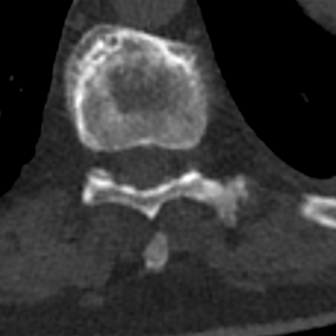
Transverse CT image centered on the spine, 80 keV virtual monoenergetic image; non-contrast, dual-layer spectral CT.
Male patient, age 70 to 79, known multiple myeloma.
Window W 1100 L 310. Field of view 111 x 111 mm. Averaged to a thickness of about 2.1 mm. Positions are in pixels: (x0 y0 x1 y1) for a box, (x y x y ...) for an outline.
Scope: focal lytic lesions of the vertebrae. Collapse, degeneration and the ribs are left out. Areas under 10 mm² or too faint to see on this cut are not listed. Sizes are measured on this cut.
Thoracic spine.
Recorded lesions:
Osteolytic lesion, 20 by 13 mm, outline (158 69 167 71 167 90 149 106 143 107 136 102 128 112 124 112 113 95 117 88 110 81 116 75 122 76 127 81 136 71 141 72 145 78 154 78).